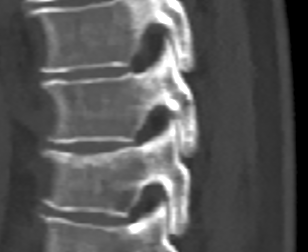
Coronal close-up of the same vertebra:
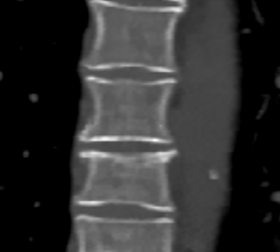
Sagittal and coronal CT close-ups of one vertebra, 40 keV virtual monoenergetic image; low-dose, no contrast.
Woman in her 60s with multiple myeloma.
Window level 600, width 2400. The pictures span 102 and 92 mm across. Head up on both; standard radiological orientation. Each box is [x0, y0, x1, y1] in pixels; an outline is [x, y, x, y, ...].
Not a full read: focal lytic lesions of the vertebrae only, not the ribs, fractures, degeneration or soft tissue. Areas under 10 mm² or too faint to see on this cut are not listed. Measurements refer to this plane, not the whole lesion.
The pictures show the thoracic spine.
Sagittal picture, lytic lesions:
Focal lytic lesion, 0.8 x 0.4 cm, at [116, 191, 133, 209].
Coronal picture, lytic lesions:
0.7 x 0.5 cm focal lytic lesion, at [147, 85, 162, 104].